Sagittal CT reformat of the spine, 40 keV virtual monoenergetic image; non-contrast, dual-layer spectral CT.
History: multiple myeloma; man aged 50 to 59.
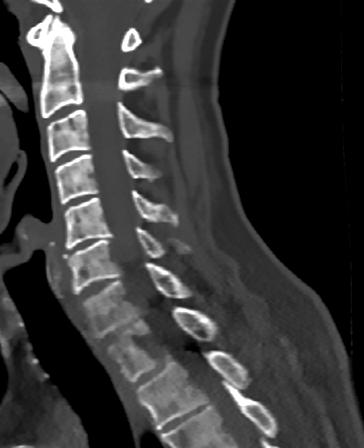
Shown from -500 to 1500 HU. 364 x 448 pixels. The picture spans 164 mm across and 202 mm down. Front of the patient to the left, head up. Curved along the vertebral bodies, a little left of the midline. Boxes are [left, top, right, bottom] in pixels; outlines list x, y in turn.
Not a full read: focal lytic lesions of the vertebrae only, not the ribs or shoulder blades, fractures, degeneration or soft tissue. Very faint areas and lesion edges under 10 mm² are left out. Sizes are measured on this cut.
The image shows C1 to T3.
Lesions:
| Label | Size on this cut | Position |
|---|---|---|
| focal osteolytic lesion | 15 by 9 mm | [133, 335, 163, 357] |
| focal osteolytic lesion | 5 by 3 mm | [196, 330, 206, 337] |
| focal osteolytic lesion | partly visible | [180, 432, 187, 447] |